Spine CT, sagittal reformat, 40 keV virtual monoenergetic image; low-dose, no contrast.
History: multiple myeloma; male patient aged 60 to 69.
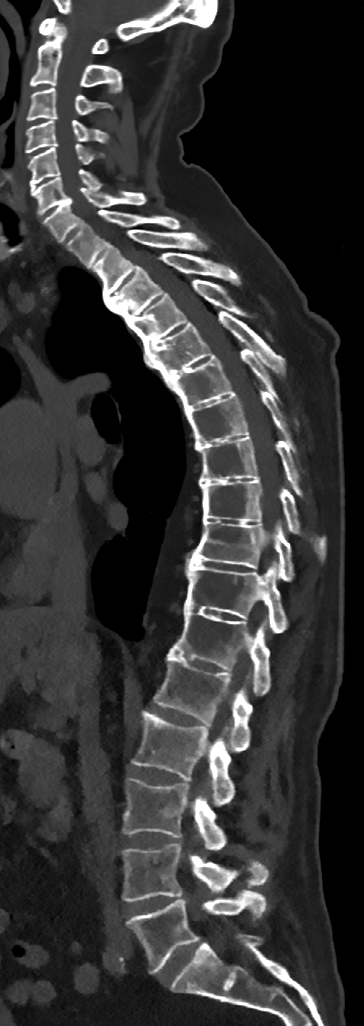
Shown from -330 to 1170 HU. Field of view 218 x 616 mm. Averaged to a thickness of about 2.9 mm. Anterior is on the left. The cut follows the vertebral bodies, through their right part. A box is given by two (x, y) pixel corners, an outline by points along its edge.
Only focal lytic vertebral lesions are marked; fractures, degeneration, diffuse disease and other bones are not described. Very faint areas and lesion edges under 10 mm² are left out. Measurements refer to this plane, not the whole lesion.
Levels shown: C1 to L5.
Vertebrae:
C1: (39, 18)-(108, 53); C2: (31, 24)-(121, 90); C3: (28, 88)-(106, 119); C4: (26, 120)-(108, 152); C5: (28, 144)-(102, 185); C6: (31, 170)-(101, 214); C7: (43, 188)-(144, 241); T1: (67, 210)-(178, 267); T2: (93, 230)-(205, 300); T3: (106, 252)-(238, 321); T4: (128, 280)-(242, 357); T5: (147, 311)-(285, 379); T6: (166, 350)-(274, 408); T7: (186, 392)-(292, 448); T8: (195, 437)-(299, 492); T9: (200, 480)-(325, 557); T10: (189, 522)-(292, 580); T11: (184, 565)-(287, 633); T12: (168, 608)-(269, 695); L1: (153, 656)-(251, 751); L2: (132, 712)-(234, 805); L3: (122, 779)-(225, 849); L4: (122, 844)-(268, 900); L5: (126, 891)-(264, 972)
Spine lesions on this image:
7 x 5 mm osteolytic lesion, at (89, 69)-(99, 78). 6 x 4 mm osteolytic lesion, at (38, 166)-(44, 175). 7 x 4 mm osteolytic lesion, at (54, 189)-(61, 199). Osteolytic lesion, 24 x 19 mm, in 2 parts (size of the first), outline (230, 444) (233, 444) (237, 448) (238, 457) (243, 464) (243, 471) (240, 474) (233, 473) (223, 476) (219, 473) (215, 475) (208, 465) (207, 457) (210, 449) (212, 447) (221, 447) and outline (214, 406) (219, 407) (218, 411) (222, 416) (222, 422) (229, 429) (228, 433) (225, 432) (217, 437) (199, 433) (194, 417) (195, 412) (203, 411). Osteolytic lesion, 25 x 19 mm, outline (238, 485) (242, 485) (245, 490) (243, 493) (245, 502) (242, 515) (215, 515) (210, 506) (212, 492) (222, 486) (236, 487). 19 x 10 mm osteolytic lesion, outline (222, 526) (240, 528) (240, 536) (233, 542) (226, 542) (219, 538) (213, 538) (210, 535) (211, 532). 33 x 22 mm osteolytic lesion, outline (201, 571) (232, 574) (234, 577) (232, 583) (235, 585) (238, 583) (238, 576) (243, 576) (243, 587) (235, 595) (231, 608) (218, 607) (209, 602) (200, 605) (195, 601) (192, 592) (195, 590). Osteolytic lesion, 28 x 23 mm, outline (195, 615) (201, 615) (212, 621) (230, 624) (230, 639) (227, 641) (218, 639) (217, 644) (207, 654) (197, 653) (187, 640) (191, 617). Osteolytic lesion, 34 x 22 mm, outline (175, 664) (219, 679) (222, 686) (217, 689) (218, 694) (205, 705) (201, 704) (199, 709) (185, 704) (175, 690) (173, 695) (168, 695) (168, 682) (171, 680) (169, 677) (174, 671).
Total: nine osteolytic lesions.